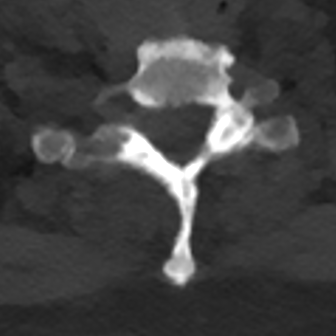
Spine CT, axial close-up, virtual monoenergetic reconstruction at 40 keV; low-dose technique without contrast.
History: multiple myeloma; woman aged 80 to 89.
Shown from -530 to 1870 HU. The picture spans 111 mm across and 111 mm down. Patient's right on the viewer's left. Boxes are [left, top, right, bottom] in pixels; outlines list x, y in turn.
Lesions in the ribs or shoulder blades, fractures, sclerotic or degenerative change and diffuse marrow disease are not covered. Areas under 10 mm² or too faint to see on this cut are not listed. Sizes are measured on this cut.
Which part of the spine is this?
Region: cervical and thoracic spine.
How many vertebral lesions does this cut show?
No lytic lesion was outlined on this cut.